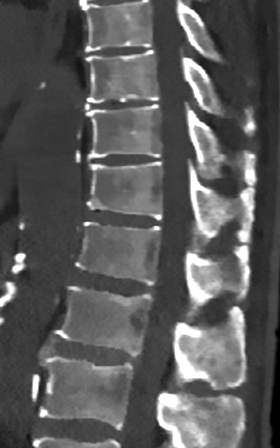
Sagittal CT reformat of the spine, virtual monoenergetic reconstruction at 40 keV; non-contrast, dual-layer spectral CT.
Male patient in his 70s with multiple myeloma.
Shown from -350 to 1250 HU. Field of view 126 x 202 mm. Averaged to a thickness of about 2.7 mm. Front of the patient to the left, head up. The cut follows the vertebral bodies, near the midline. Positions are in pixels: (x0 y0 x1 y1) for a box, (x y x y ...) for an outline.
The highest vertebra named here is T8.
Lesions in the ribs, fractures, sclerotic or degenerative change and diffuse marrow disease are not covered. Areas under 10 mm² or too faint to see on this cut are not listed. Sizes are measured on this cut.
The image shows T8 to L3.
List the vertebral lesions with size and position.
- Focal osteolytic lesion, 6 x 4 mm, at (121 180 132 189).